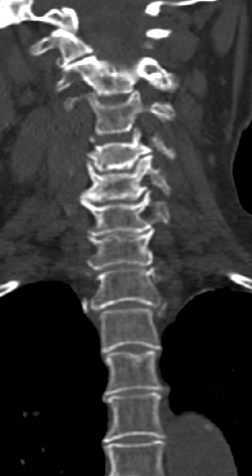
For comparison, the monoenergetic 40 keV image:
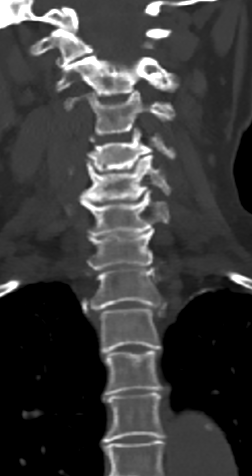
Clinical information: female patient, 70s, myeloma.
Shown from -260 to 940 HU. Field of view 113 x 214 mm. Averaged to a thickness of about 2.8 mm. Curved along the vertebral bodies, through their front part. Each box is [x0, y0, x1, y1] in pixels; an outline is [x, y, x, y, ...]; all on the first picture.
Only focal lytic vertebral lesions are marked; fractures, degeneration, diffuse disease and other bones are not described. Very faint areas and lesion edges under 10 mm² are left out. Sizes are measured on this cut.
First image: spine CT, coronal reformat, conventional reconstruction; unenhanced low-dose dual-energy scan.
Levels shown: C1 to T5.
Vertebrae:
C1: [31, 29, 170, 65]; C2: [58, 56, 176, 94]; C3: [66, 91, 174, 134]; C4: [89, 131, 174, 171]; C5: [80, 156, 169, 200]; C6: [80, 192, 168, 237]; C7: [89, 234, 151, 269]; T1: [91, 269, 160, 309]; T2: [101, 309, 159, 350]; T3: [105, 351, 161, 394]; T4: [105, 392, 163, 441]; T5: [105, 441, 164, 475]
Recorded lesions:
[{"label": "focal lytic lesion", "size": "5 mm", "location": "[103, 78, 111, 87]"},
{"label": "focal lytic lesion", "size": "11 mm", "location": "[106, 179, 128, 189]"}]